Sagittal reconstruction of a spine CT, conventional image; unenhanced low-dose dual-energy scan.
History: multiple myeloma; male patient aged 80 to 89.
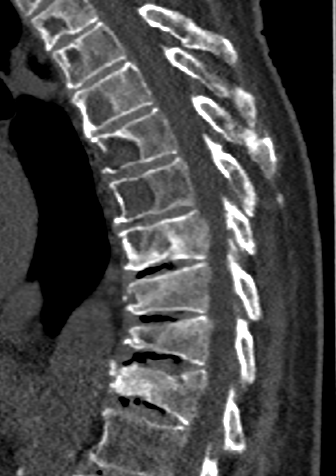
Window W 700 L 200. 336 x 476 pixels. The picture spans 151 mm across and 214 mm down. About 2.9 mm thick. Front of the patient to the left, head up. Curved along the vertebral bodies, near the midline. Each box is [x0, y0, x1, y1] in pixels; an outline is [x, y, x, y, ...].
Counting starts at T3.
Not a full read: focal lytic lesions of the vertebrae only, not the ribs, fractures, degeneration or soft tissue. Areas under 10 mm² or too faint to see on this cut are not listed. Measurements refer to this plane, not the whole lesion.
Levels shown: T3 to L1.
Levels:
T3: [14, 0, 41, 15]; T4: [32, 0, 97, 48]; T5: [53, 5, 236, 88]; T6: [73, 47, 256, 133]; T7: [86, 97, 276, 174]; T8: [109, 135, 255, 222]; T9: [118, 199, 254, 270]; T10: [127, 242, 260, 318]; T11: [125, 317, 255, 382]; T12: [109, 362, 243, 450]; L1: [90, 409, 215, 475]
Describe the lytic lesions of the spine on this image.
Focal lytic lesion, 11 by 8 mm, at [43, 17, 66, 34]. 8 by 6 mm focal lytic lesion, at [66, 49, 80, 62]. 16 by 11 mm focal lytic lesion, at [88, 91, 112, 124]. Focal lytic lesion, 17 by 14 mm, at [103, 138, 139, 169]. 8 by 4 mm focal lytic lesion, at [153, 118, 165, 133]. Focal lytic lesion, 20 by 15 mm, at [118, 178, 154, 217]. 9 by 7 mm focal lytic lesion, in 3 parts (size of the first), [127, 231, 141, 250], [158, 240, 169, 248] and [149, 230, 156, 244]. Focal lytic lesion, 8 by 3 mm, at [140, 333, 154, 342].
Summary: eight focal lytic lesions. The largest measures 20 by 15 mm.